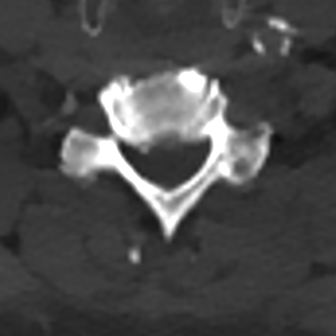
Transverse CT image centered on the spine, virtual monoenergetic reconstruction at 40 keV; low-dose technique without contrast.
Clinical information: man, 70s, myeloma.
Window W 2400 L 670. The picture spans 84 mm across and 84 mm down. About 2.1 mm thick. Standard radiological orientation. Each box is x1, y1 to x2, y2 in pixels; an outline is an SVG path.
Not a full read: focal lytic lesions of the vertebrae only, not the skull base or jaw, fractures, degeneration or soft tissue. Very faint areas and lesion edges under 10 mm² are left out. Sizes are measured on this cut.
Region: cervical spine.
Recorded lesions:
No lytic lesion is recorded on this cut.